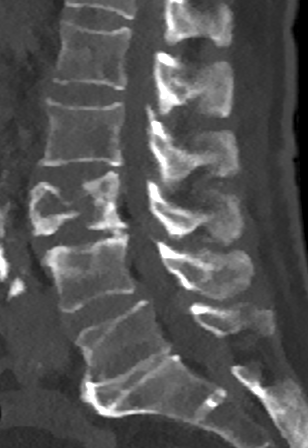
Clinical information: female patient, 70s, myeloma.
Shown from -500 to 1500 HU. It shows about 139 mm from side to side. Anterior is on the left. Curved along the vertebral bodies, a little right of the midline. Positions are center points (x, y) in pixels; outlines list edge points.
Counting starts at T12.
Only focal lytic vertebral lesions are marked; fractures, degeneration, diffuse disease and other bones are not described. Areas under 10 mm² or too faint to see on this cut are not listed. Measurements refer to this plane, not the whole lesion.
Spine CT, sagittal reformat, 40 keV virtual monoenergetic image; low-dose technique without contrast.
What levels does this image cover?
Vertebrae in view: T12 to L5.
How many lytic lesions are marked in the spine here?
Three focal osteolytic lesions.
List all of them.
- Focal osteolytic lesion, 12 x 7 mm, at center (110, 68).
- Focal osteolytic lesion, 15 x 12 mm, at center (97, 141).
- Focal osteolytic lesion, 26 x 15 mm, outline (58, 185) (78, 185) (81, 187) (85, 191) (76, 195) (78, 200) (91, 194) (90, 203) (94, 208) (91, 213) (92, 218) (78, 218) (80, 214) (73, 207) (67, 212) (41, 213) (36, 207) (43, 200) (49, 201) (47, 194) (52, 194) (57, 199) (57, 204) (63, 205) (67, 209) (75, 203) (60, 193).